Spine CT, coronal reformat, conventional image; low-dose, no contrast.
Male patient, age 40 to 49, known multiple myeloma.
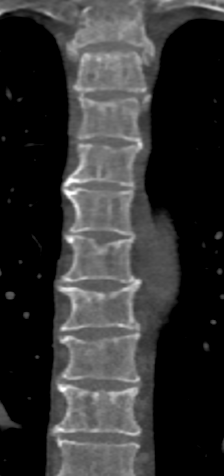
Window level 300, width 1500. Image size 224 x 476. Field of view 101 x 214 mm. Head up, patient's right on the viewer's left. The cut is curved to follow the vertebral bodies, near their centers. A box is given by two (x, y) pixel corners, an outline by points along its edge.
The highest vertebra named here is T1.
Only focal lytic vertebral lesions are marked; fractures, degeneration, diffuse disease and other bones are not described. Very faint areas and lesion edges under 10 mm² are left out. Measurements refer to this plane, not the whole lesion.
Levels shown: T1 to T10.
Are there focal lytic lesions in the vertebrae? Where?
Focal osteolytic lesion, 6 x 5 mm, at (112, 155)-(124, 165). Focal osteolytic lesion, 10 x 5 mm, at (112, 199)-(124, 219). Focal osteolytic lesion, 5 x 3 mm, at (79, 260)-(90, 266). Focal osteolytic lesion, 10 x 4 mm, at (104, 248)-(113, 270). 11 x 8 mm focal osteolytic lesion, at (106, 299)-(123, 320). 14 x 5 mm focal osteolytic lesion, at (84, 395)-(96, 425).
In all, six focal osteolytic lesions on this image. The largest measures 14 x 5 mm.